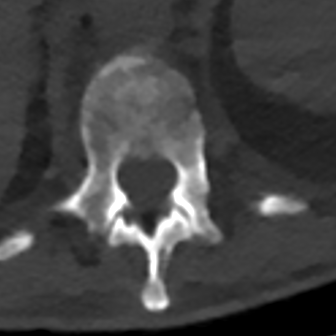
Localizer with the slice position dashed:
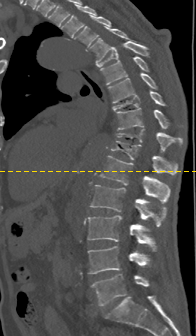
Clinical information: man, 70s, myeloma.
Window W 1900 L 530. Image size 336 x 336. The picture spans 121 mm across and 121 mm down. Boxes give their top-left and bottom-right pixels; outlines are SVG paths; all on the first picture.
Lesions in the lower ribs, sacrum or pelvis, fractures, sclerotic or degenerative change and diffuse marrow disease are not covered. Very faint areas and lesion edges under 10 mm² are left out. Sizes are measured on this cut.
Top picture: axial CT slice, enlarged on the vertebra, virtual monoenergetic reconstruction at 40 keV; non-contrast, dual-layer spectral CT.
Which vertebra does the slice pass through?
The slice cuts parts of T12 and L1.
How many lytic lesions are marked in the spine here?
One focal osteolytic lesion.
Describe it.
Focal osteolytic lesion, 16 x 12 mm, at x1=158 y1=93 x2=193 y2=131.